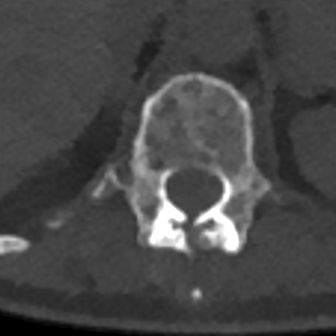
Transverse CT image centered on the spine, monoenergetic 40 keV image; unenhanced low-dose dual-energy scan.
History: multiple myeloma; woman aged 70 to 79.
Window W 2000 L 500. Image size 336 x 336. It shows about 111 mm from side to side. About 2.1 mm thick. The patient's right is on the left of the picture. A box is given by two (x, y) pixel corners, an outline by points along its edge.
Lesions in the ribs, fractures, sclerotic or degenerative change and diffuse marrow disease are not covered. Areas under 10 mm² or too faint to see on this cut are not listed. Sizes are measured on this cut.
The slice lies in the thoracic spine.
Recorded lesions:
| Finding | Size | Location |
|---|---|---|
| focal lytic lesion | 9 mm | in 2 parts (size of the first), (156, 99)-(178, 118) and (170, 120)-(186, 139) |